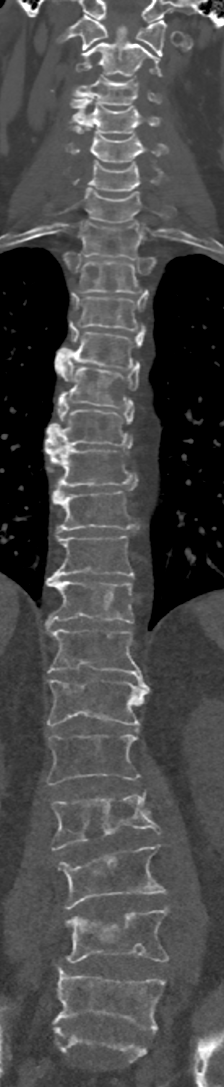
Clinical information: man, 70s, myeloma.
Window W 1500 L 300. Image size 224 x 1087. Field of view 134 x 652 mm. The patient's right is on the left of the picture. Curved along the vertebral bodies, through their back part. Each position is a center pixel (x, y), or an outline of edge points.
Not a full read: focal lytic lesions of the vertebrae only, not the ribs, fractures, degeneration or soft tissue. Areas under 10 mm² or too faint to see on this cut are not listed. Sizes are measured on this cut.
Coronal CT reformat of the spine, conventional image; low-dose, no contrast.
Levels shown: C1 to L5.
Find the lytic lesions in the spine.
| Label | Size on this cut | Position |
|---|---|---|
| osteolytic lesion | 9 x 6 mm | center (99, 89) |
| osteolytic lesion | 5 x 3 mm | center (126, 92) |
| osteolytic lesion | 13 x 9 mm | center (109, 212) |
| osteolytic lesion | 13 x 8 mm | center (92, 277) |
| osteolytic lesion | 8 x 6 mm | center (109, 283) |
| osteolytic lesion | 6 x 5 mm | center (112, 305) |
| osteolytic lesion | 12 x 5 mm | center (127, 318) |
| osteolytic lesion | 14 x 6 mm | center (104, 348) |
| osteolytic lesion | 8 x 7 mm | center (90, 377) |
| osteolytic lesion | 14 x 9 mm | center (116, 389) |
| osteolytic lesion | 7 x 6 mm | center (78, 433) |
| osteolytic lesion | 6 x 4 mm | center (91, 431) |
| osteolytic lesion | 8 x 5 mm | center (103, 423) |
| osteolytic lesion | 9 x 8 mm | seen as 2 separate areas, of which the first was measured, center (114, 459) and center (119, 475) |
| osteolytic lesion | 18 x 13 mm | center (80, 509) |
| osteolytic lesion | 10 x 6 mm | center (120, 521) |
| osteolytic lesion | 11 x 10 mm | center (76, 548) |
| osteolytic lesion | 13 x 8 mm | center (75, 591) |
| osteolytic lesion | 16 x 11 mm | center (119, 599) |
| osteolytic lesion | 9 x 5 mm | center (119, 699) |
| osteolytic lesion | 12 x 8 mm | center (66, 753) |
| osteolytic lesion | 21 x 12 mm | outline (113, 738) (122, 741) (124, 744) (122, 747) (123, 753) (121, 761) (119, 763) (119, 768) (117, 770) (114, 766) (116, 760) (107, 754) (107, 749) (102, 743) (103, 739) |
| osteolytic lesion | 16 x 12 mm | seen as 2 separate areas, of which the first was measured, center (72, 817) and center (62, 839) |
| osteolytic lesion | 16 x 10 mm | seen as 2 separate areas, of which the first was measured, center (93, 827) and center (123, 810) |
| osteolytic lesion | 23 x 15 mm | center (131, 863) |
| osteolytic lesion | 10 x 6 mm | center (88, 939) |
| osteolytic lesion | 24 x 14 mm | seen as 2 separate areas, of which the first was measured, outline (151, 914) (155, 915) (152, 918) (153, 929) (150, 933) (151, 938) (146, 945) (139, 941) (135, 942) (132, 939) (123, 938) (127, 935) (130, 928) (136, 927) (136, 921) (140, 917) (145, 917) and center (155, 947) |
| osteolytic lesion | 14 x 11 mm | center (79, 998) |
| osteolytic lesion | 7 x 6 mm | center (132, 1002) |
| osteolytic lesion | 8 x 6 mm | center (154, 990) |